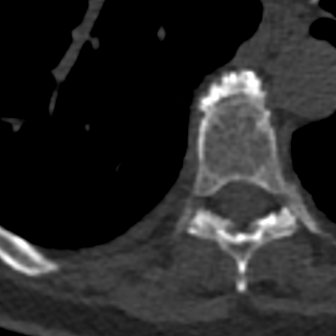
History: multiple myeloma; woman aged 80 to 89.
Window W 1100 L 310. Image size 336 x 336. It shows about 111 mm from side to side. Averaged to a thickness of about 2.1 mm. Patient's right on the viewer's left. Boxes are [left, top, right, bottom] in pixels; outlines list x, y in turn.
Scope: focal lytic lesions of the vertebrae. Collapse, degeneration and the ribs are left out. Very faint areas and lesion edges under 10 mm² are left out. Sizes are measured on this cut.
Axial CT of the spine, zoomed in, conventional image; unenhanced low-dose dual-energy scan.
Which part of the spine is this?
Region: thoracic spine.
The vertebra's cross-section is at [188, 69, 295, 271].
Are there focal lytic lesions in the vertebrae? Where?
No lytic lesion was outlined on this cut.